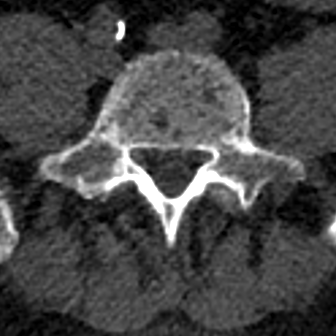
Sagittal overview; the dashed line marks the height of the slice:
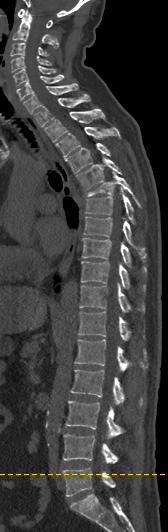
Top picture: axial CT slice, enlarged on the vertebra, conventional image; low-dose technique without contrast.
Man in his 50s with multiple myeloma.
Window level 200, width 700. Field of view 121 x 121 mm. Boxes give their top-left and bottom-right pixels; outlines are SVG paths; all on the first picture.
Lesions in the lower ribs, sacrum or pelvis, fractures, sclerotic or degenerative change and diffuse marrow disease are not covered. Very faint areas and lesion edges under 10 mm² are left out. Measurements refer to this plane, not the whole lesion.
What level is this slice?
Level: L5.
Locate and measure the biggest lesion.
9 x 6 mm focal lytic lesion, at x1=150 y1=107 x2=167 y2=130.
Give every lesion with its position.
9 x 6 mm focal lytic lesion, at x1=150 y1=107 x2=167 y2=130.
7 x 5 mm focal lytic lesion, at x1=203 y1=88 x2=216 y2=103.